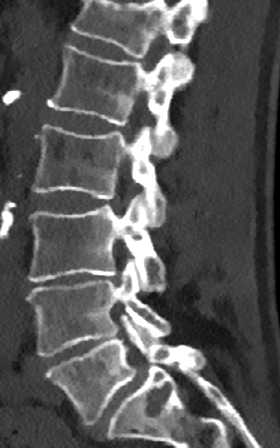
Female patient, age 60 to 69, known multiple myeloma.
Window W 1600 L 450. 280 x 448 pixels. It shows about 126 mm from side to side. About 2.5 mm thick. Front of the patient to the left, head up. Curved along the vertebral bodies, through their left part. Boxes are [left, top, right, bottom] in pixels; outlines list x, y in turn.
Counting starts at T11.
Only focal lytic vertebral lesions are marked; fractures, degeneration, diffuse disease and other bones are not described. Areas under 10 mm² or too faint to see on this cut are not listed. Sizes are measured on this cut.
Spine CT, sagittal reformat, monoenergetic 40 keV image; non-contrast, dual-layer spectral CT.
The image shows T11 to L5.
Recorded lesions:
10 x 5 mm focal lytic lesion, at [53, 140, 65, 160].
In all, one focal lytic lesion on this image.